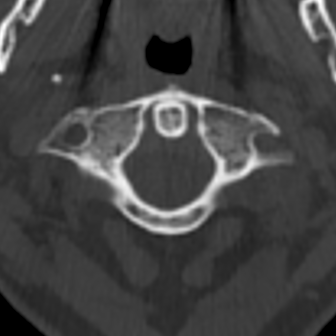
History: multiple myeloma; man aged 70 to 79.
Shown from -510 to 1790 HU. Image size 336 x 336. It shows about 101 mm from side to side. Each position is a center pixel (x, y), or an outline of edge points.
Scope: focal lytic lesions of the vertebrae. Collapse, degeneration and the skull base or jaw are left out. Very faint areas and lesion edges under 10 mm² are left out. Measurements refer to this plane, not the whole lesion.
Axial CT of the spine, zoomed in, standard (polyenergetic) image; non-contrast, dual-layer spectral CT.
The slice cuts parts of C1 and C2.
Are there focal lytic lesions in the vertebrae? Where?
No focal lytic lesion is marked on this image.